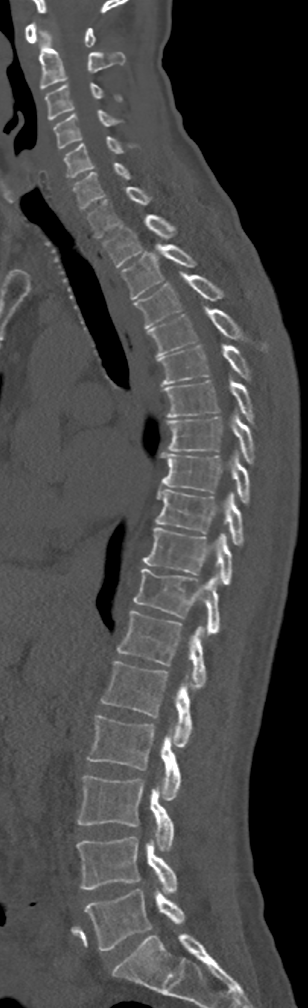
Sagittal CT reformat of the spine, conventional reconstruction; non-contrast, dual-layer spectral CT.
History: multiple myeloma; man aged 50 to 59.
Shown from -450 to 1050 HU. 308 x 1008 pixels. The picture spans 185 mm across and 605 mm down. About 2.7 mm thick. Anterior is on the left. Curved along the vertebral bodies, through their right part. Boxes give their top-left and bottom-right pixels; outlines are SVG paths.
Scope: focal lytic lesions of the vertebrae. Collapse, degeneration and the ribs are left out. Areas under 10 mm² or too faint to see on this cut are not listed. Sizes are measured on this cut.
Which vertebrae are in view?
Vertebrae in view: C1 to L5.
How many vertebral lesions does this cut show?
Eight osteolytic lesions.
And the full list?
- Osteolytic lesion, 6 mm, at x1=45 y1=59 x2=50 y2=67.
- Osteolytic lesion, 5 mm, at x1=194 y1=401 x2=198 y2=409.
- Osteolytic lesion, 4 mm, at x1=178 y1=465 x2=183 y2=471.
- Osteolytic lesion, 7 mm, at x1=188 y1=501 x2=198 y2=510.
- Osteolytic lesion, 10 mm, at x1=162 y1=538 x2=169 y2=553.
- Osteolytic lesion, 15 mm, at x1=143 y1=575 x2=161 y2=598.
- Osteolytic lesion, 7 mm, at x1=150 y1=626 x2=161 y2=634.
- Osteolytic lesion, 9 mm, at x1=154 y1=653 x2=168 y2=662.